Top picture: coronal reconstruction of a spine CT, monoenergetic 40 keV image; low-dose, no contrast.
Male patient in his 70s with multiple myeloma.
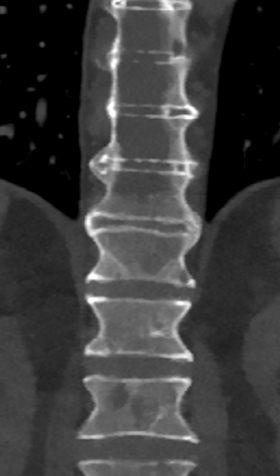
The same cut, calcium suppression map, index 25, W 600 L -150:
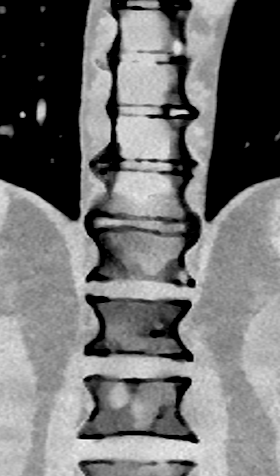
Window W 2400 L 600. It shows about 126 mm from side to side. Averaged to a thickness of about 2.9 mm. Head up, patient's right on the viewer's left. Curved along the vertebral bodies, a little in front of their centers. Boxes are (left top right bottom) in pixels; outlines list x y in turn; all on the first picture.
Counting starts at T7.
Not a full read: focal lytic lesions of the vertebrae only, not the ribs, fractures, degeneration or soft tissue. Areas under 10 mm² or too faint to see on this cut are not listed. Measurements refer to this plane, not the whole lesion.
Vertebrae in view: T7 to L3.
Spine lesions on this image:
23 x 20 mm lytic lesion, outline (127 10 153 10 164 21 166 37 158 49 128 52 122 44 122 18).
27 x 20 mm lytic lesion, outline (124 60 166 66 166 72 171 79 167 81 166 89 161 92 163 103 137 104 120 100 118 68).
28 x 19 mm lytic lesion, outline (120 116 160 119 162 128 169 135 169 151 166 158 123 157 118 142).
26 x 14 mm lytic lesion, at (113 171 170 202).
10 x 7 mm lytic lesion, at (113 385 127 406).
6 x 4 mm lytic lesion, in 2 parts (size of the first), (131 405 140 416) and (131 396 142 401).